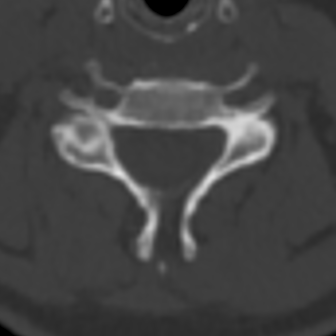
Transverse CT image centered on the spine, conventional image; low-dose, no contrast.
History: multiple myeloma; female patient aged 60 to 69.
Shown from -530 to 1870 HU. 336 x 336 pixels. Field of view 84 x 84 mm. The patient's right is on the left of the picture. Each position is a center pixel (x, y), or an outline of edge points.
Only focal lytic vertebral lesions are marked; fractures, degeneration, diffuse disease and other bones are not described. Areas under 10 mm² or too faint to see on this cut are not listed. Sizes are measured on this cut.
The slice lies in the cervical spine.
Level: C5.
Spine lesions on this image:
No lytic lesion was outlined on this cut.